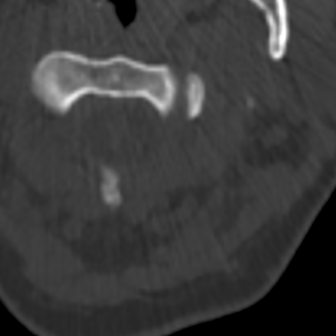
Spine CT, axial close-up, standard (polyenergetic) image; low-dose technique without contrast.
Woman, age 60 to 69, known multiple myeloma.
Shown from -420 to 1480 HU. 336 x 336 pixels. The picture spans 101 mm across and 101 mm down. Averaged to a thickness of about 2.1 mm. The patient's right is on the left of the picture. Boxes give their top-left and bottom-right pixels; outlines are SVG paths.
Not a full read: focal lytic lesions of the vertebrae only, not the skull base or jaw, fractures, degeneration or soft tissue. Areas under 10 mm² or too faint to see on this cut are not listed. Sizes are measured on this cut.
The slice cuts parts of C1 and C2.
Spine lesions on this image:
No focal lytic lesion is marked on this image.